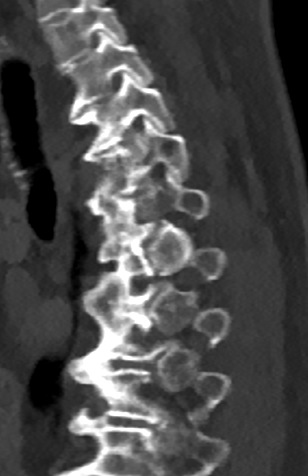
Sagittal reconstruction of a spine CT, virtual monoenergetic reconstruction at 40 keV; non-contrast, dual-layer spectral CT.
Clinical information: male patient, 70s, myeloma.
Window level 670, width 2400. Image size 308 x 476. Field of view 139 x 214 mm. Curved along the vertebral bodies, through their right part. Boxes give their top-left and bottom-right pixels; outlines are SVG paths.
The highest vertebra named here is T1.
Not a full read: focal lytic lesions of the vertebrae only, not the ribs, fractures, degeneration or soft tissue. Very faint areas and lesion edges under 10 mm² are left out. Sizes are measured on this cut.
Levels shown: T1 to T10.
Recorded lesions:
Lytic lesion, 5 by 4 mm, at x1=67 y1=22 x2=76 y2=31. 18 by 4 mm lytic lesion, seen as 2 separate areas, of which the first was measured, x1=84 y1=165 x2=124 y2=173 and x1=116 y1=178 x2=124 y2=185. 7 by 6 mm lytic lesion, at x1=108 y1=432 x2=120 y2=445.
Summary: three lytic lesions. Largest: 18 by 4 mm.